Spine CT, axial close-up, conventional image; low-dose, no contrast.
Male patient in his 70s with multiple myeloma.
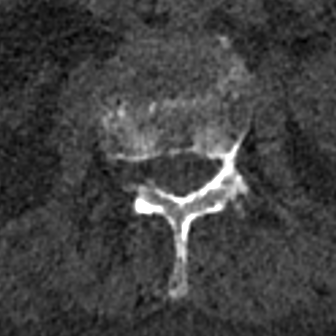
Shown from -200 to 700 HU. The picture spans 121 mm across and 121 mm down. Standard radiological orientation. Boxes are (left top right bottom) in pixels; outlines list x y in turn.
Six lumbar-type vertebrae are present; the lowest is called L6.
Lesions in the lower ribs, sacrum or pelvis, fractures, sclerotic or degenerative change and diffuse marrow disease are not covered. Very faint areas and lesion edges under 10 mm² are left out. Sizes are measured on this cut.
Region: lumbar spine.
Lesions:
No lytic lesion is recorded on this cut.